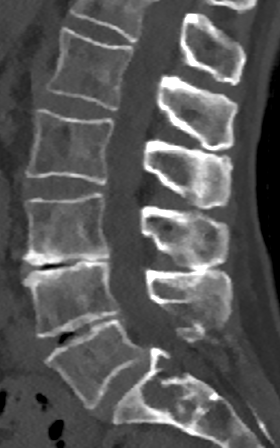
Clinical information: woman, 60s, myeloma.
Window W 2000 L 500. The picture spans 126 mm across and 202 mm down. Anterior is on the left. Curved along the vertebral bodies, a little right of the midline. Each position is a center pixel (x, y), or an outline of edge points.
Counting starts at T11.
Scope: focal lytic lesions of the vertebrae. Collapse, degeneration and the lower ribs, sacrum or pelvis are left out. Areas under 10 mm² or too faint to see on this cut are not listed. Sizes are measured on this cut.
Spine CT, sagittal reformat, 40 keV virtual monoenergetic image; low-dose technique without contrast.
The image shows T11 to L5.
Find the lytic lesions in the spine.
| Finding | Size | Location |
|---|---|---|
| focal lytic lesion | partly visible | center (96, 6) |
| focal lytic lesion | 8 x 7 mm | center (89, 81) |
| focal lytic lesion | 9 x 7 mm | center (44, 162) |
| focal lytic lesion | 17 x 11 mm | outline (43, 126) (51, 126) (53, 128) (66, 126) (69, 129) (69, 140) (63, 143) (68, 147) (69, 153) (65, 156) (59, 154) (53, 144) (54, 140) (49, 135) (42, 133) |
| focal lytic lesion | 12 x 7 mm | outline (174, 161) (178, 161) (189, 173) (185, 184) (179, 183) (166, 171) (166, 165) |
| focal lytic lesion | 21 x 7 mm | outline (90, 199) (97, 199) (95, 202) (96, 207) (99, 209) (95, 220) (95, 228) (99, 239) (97, 245) (90, 245) (90, 240) (87, 237) (88, 230) (84, 227) (92, 212) (92, 207) (86, 203) (86, 201) |
| focal lytic lesion | 11 x 8 mm | center (98, 296) |
| focal lytic lesion | 6 x 4 mm | center (88, 353) |